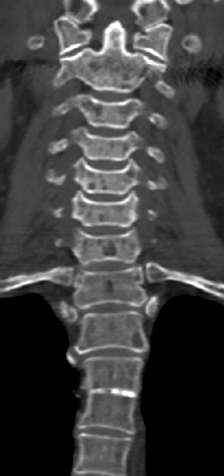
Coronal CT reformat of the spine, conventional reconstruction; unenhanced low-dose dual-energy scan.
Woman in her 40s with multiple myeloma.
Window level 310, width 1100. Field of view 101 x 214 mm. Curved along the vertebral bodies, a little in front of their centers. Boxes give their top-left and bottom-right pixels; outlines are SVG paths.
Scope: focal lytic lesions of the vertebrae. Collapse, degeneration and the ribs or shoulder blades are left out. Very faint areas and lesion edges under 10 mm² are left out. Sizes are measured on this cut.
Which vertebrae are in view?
Vertebrae in view: C1 to T5.
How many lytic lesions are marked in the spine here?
Six osteolytic lesions.
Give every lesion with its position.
Osteolytic lesion, 6 x 4 mm, at x1=90 y1=58 x2=99 y2=70.
Osteolytic lesion, 4 x 3 mm, at x1=92 y1=106 x2=101 y2=114.
Osteolytic lesion, 7 x 6 mm, at x1=103 y1=242 x2=115 y2=255.
Osteolytic lesion, 6 x 4 mm, at x1=105 y1=280 x2=113 y2=292.
Osteolytic lesion, 7 x 4 mm, at x1=132 y1=332 x2=142 y2=346.
Osteolytic lesion, 8 x 3 mm, at x1=115 y1=450 x2=121 y2=467.